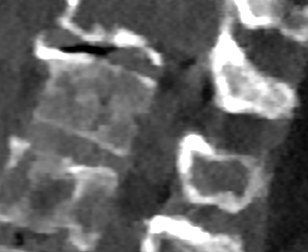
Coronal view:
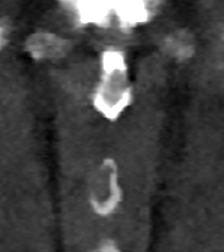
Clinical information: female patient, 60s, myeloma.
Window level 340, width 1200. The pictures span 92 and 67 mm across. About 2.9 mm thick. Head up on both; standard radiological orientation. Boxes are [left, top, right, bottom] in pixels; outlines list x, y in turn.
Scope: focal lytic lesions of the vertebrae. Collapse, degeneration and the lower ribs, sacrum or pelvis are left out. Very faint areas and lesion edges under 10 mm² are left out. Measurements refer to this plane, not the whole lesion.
Two enlarged CT reformats of a vertebra, sagittal then coronal, virtual monoenergetic reconstruction at 40 keV; unenhanced low-dose dual-energy scan.
The pictures show the thoracic and lumbar spine.
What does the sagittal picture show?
Focal lytic lesion, partly visible, at [72, 0, 159, 38].
Focal lytic lesion, 14 x 8 mm, outline [125, 73, 139, 80, 136, 89, 113, 94, 107, 103, 102, 105, 95, 89, 107, 88, 110, 75, 119, 77].
Focal lytic lesion, partly visible, seen as 2 separate areas, outline [26, 152, 35, 156, 26, 172, 31, 183, 38, 177, 47, 177, 54, 181, 74, 180, 71, 195, 55, 205, 50, 214, 38, 214, 26, 199, 18, 202, 0, 201, 0, 186] and [72, 191, 104, 232].
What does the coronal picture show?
- Focal lytic lesion, 7 x 4 mm, at [97, 177, 109, 200].